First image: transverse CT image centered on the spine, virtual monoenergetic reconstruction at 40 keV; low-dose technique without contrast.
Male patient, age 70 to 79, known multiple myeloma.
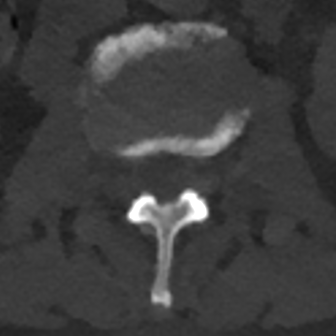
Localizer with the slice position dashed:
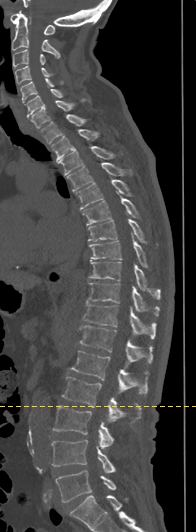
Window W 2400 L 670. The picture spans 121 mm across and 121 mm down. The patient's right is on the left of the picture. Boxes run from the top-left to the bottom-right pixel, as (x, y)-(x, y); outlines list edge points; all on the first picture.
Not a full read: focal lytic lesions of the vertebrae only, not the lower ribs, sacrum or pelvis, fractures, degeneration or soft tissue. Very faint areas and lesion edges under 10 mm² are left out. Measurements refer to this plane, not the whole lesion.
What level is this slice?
The slice cuts parts of L2 and L3.
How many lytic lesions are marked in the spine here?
No lytic lesion was outlined on this cut.